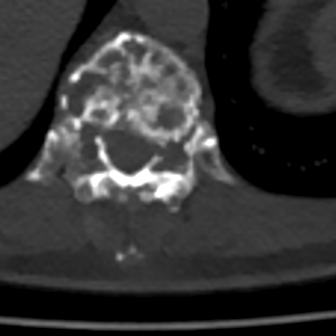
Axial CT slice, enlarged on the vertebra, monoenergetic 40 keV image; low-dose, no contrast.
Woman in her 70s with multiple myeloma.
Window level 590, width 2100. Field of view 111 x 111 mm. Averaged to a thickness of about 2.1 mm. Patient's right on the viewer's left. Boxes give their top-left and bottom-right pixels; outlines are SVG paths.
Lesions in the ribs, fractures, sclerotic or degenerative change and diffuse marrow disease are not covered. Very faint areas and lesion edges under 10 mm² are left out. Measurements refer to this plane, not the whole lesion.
The slice lies in the thoracic spine.
This is T11.
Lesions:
[{"label": "focal lytic lesion", "size": "16 mm", "location": "in 4 parts (size of the first), outline M84 74H99L106 78V83L96 85L94 92L83 101L81 112L72 114L69 111V89L79 82Z, x1=80 y1=124 x2=100 y2=170, x1=126 y1=41 x2=144 y2=60 and x1=104 y1=53 x2=126 y2=64"}]